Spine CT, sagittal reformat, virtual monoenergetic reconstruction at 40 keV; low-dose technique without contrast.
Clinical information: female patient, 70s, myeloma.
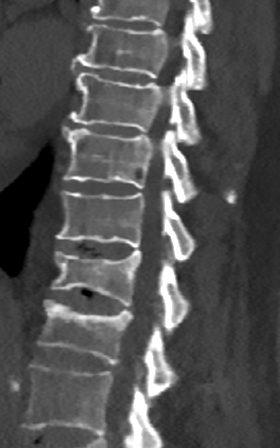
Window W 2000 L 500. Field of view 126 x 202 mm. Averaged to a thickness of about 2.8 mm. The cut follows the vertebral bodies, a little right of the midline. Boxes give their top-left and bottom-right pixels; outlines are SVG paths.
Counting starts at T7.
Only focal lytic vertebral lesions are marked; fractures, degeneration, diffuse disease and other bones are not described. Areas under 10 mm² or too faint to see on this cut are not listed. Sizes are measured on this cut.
Vertebrae in view: T7 to L3.
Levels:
T7: x1=91 y1=0 x2=212 y2=32; T8: x1=75 y1=16 x2=205 y2=88; T9: x1=70 y1=72 x2=199 y2=143; T10: x1=64 y1=128 x2=234 y2=202; T11: x1=56 y1=191 x2=193 y2=259; T12: x1=52 y1=250 x2=187 y2=333; L1: x1=37 y1=301 x2=172 y2=397; L2: x1=24 y1=365 x2=161 y2=447; L3: x1=86 y1=439 x2=129 y2=447
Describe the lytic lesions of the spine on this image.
Lytic lesion, partly shown, at x1=106 y1=0 x2=115 y2=9. 9 by 6 mm lytic lesion, at x1=87 y1=102 x2=100 y2=119. 8 by 5 mm lytic lesion, at x1=89 y1=83 x2=102 y2=95. Lytic lesion, 7 by 3 mm, at x1=78 y1=140 x2=88 y2=152. Lytic lesion, 5 by 3 mm, at x1=136 y1=169 x2=142 y2=178.
In all, five lytic lesions on this image.